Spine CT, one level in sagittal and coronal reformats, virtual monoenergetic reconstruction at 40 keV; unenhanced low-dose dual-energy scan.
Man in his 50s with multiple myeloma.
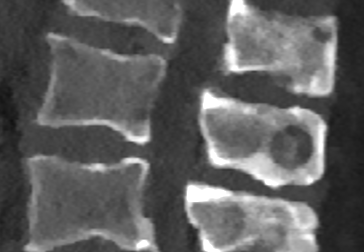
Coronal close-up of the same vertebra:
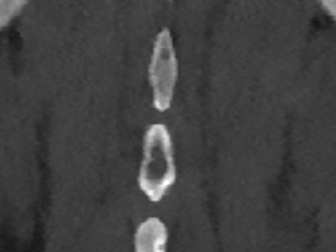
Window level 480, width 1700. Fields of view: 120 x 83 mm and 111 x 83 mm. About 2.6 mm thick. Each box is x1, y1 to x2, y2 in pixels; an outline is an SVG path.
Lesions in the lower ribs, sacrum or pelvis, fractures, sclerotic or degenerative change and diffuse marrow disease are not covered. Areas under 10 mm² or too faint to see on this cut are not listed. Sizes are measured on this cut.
The pictures show the lumbar spine.
The pictures are centered on L2. Neighbors in view: L1 and L3.
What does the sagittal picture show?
Osteolytic lesion, 13 x 7 mm, outline M288 126L308 134L312 141L311 154L304 162L297 161L299 140L295 135L286 132Z.
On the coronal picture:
Osteolytic lesion, 10 x 6 mm, at x1=148 y1=147 x2=166 y2=178.
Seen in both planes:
The lesion at x1=286 y1=126 x2=312 y2=162 (sagittal) is the one at x1=148 y1=147 x2=166 y2=178 (coronal): 9 mm front to back, 6 mm side to side, 12 mm tall.